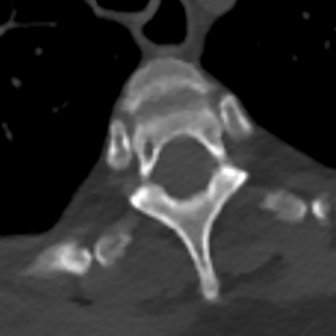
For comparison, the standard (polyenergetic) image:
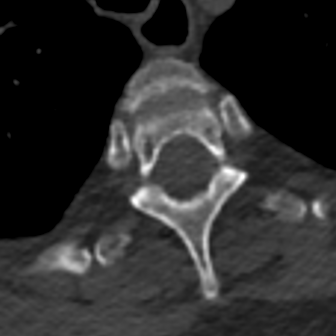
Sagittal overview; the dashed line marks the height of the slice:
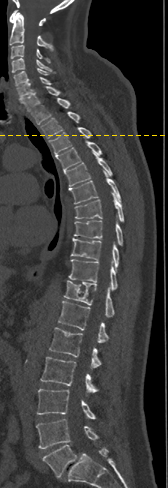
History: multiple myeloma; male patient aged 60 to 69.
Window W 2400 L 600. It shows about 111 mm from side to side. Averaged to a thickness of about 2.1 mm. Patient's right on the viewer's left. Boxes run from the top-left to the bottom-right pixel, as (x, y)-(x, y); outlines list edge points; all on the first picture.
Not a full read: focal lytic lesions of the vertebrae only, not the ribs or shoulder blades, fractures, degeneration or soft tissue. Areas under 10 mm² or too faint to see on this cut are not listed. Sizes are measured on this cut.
Top picture: spine CT, axial close-up, 40 keV virtual monoenergetic image; low-dose, no contrast.
Levels in the slice: T2, T3 and T4.
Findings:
Focal osteolytic lesion, 5 x 3 mm, at (144, 141)-(152, 156).
Total: one focal osteolytic lesion.